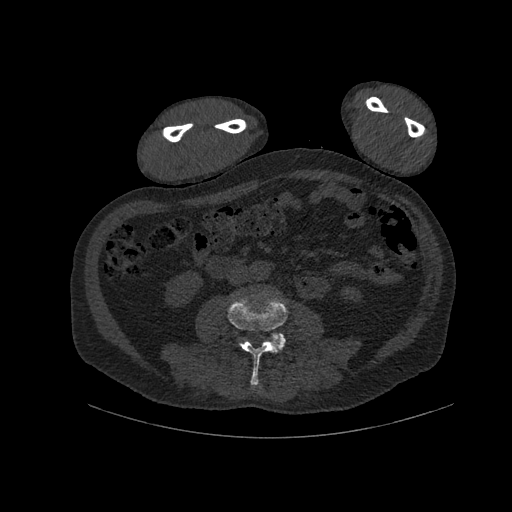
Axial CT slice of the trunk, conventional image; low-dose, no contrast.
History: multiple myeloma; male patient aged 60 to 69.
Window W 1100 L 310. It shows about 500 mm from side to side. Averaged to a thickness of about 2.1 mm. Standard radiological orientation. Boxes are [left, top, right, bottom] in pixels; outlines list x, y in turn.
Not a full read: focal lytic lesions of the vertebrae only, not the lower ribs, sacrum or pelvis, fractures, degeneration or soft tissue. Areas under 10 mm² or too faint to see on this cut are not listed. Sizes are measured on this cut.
The slice lies in the lumbar spine.
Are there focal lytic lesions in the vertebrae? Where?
No lytic lesion was outlined on this cut.